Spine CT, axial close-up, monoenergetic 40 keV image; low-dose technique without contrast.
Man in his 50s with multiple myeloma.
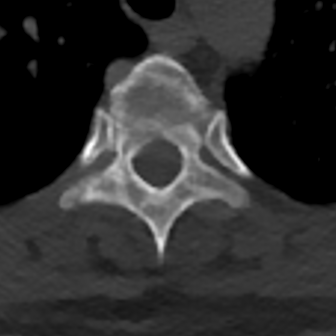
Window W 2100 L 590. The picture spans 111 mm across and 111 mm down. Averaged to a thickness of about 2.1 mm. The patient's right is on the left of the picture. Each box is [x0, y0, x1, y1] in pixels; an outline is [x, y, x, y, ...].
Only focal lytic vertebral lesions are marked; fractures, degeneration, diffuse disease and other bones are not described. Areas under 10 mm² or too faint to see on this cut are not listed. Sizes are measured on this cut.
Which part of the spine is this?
Thoracic spine.
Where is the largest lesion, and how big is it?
No lytic lesion was outlined on this cut.